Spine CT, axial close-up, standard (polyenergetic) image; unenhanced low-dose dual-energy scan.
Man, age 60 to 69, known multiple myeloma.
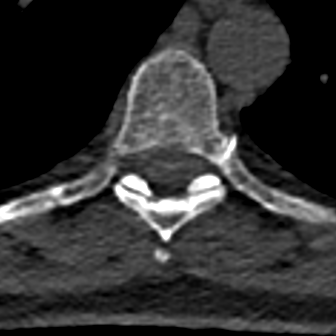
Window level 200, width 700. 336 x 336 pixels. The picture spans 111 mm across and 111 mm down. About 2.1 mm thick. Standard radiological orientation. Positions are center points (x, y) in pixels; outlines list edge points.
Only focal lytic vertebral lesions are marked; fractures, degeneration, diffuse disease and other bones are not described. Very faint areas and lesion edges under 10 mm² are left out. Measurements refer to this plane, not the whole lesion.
Thoracic spine.
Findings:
No lytic lesion was outlined on this cut.